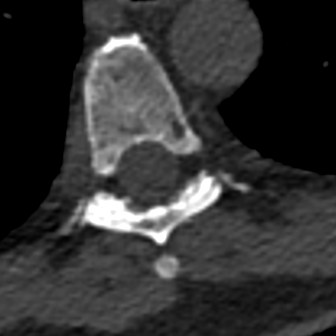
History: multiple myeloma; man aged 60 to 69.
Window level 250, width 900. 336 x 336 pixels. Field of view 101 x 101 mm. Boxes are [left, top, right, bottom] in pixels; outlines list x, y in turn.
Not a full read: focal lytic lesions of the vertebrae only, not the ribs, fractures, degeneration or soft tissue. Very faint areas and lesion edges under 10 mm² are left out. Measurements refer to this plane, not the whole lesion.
Axial CT slice, enlarged on the vertebra, standard (polyenergetic) image; low-dose, no contrast.
Thoracic spine.
The slice cuts parts of T5 and T6.
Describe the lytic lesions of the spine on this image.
- 8 x 4 mm focal lytic lesion, at [166, 113, 181, 137].